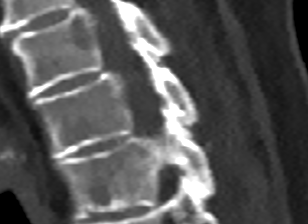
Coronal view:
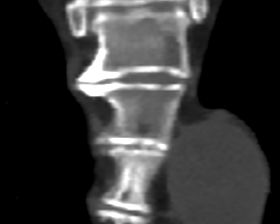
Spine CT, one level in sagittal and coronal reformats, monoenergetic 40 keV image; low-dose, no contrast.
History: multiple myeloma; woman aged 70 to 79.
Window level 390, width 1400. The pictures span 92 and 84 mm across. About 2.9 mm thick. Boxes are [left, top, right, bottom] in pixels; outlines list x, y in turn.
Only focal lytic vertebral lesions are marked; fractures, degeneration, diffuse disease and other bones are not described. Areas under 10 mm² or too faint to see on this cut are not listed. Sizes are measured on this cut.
Thoracic spine.
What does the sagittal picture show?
[{"label": "focal lytic lesion", "size": "1.0 x 0.4 cm", "location": "[72, 17, 87, 49]"},
{"label": "focal lytic lesion", "size": "0.8 x 0.6 cm", "location": "[88, 182, 110, 205]"}]
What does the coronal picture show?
No lytic lesion is recorded on this cut.